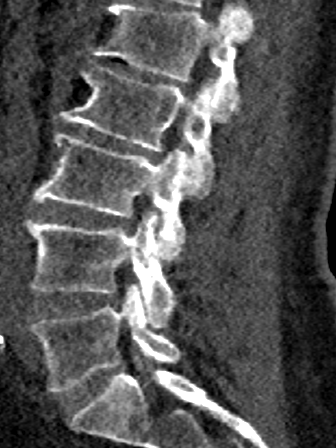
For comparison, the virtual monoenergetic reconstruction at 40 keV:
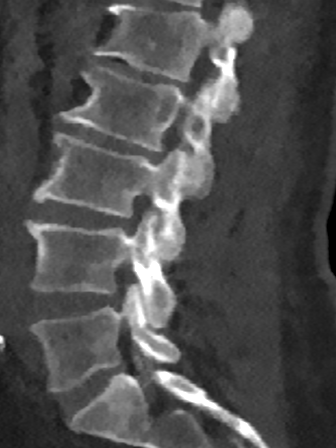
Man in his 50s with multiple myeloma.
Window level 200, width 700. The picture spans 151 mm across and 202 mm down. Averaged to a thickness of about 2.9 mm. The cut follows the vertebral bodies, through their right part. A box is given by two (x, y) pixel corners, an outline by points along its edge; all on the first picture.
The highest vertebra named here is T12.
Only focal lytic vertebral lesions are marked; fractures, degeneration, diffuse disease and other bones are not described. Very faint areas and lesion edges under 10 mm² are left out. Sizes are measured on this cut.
First image: spine CT, sagittal reformat, conventional image; unenhanced low-dose dual-energy scan.
Levels shown: T12 to L5.
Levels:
T12: (174, 0)-(252, 41)
L1: (93, 5)-(239, 121)
L2: (60, 68)-(213, 196)
L3: (33, 134)-(189, 260)
L4: (27, 212)-(174, 326)
L5: (31, 285)-(180, 392)
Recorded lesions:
No lytic lesion was outlined on this cut.